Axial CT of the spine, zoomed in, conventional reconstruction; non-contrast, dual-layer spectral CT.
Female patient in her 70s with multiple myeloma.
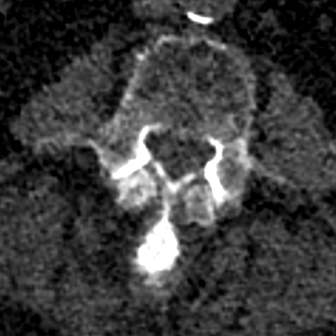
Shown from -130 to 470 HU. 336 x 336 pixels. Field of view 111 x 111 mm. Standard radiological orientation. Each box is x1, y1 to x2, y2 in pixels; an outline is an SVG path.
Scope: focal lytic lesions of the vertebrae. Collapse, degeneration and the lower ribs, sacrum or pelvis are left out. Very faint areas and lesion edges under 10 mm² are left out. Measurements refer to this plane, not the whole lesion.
Region: lumbar spine.
The slice cuts parts of L3 and L4.
Vertebra: x1=64 y1=35 x2=263 y2=269.
Lesions:
No focal lytic lesion is marked on this image.